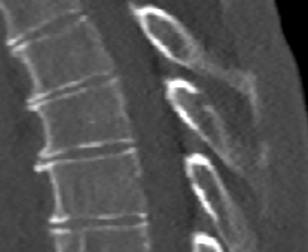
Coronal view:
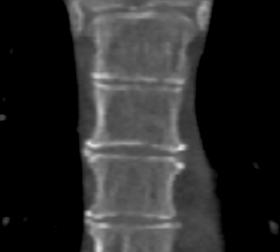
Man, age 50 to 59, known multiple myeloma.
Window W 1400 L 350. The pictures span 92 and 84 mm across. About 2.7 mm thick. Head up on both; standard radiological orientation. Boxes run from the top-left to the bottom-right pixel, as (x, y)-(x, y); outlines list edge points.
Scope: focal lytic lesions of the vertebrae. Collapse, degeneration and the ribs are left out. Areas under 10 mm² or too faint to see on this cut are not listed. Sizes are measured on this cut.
Two enlarged CT reformats of a vertebra, sagittal then coronal, conventional image; low-dose technique without contrast.
The pictures show the thoracic spine.
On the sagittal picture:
- Partly shown lytic lesion, at (86, 235)-(100, 251).
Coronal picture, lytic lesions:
- Partly shown lytic lesion, at (109, 235)-(120, 251).